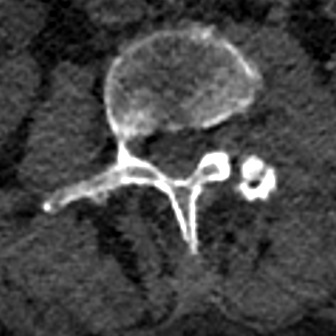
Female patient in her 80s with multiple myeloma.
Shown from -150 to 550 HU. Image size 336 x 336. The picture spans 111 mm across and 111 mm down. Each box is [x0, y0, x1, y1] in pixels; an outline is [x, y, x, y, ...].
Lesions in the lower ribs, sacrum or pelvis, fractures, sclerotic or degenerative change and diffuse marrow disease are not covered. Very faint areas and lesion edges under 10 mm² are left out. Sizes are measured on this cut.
Transverse CT image centered on the spine, conventional reconstruction; unenhanced low-dose dual-energy scan.
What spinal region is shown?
Region: lumbar spine.
The slice cuts parts of L3 and L4.
The vertebra's cross-section is at [44, 30, 273, 251].
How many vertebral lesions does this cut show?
No focal lytic lesion is marked on this image.